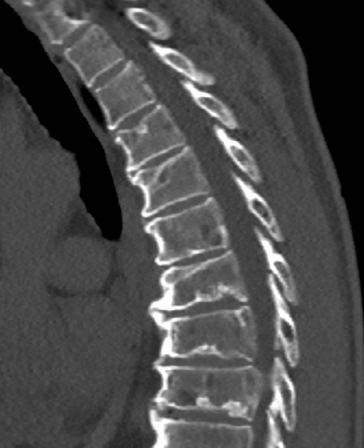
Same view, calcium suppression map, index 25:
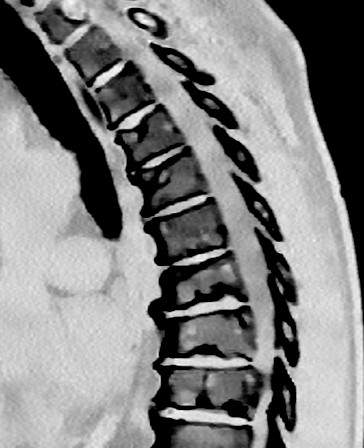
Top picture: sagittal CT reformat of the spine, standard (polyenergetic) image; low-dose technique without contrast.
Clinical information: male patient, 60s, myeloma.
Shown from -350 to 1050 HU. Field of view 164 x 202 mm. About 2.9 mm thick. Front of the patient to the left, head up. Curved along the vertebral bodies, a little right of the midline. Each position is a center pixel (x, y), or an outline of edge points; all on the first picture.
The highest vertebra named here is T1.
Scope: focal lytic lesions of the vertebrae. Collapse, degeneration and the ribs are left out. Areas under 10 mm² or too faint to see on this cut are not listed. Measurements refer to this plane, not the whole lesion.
Vertebrae in view: T1 to T10.
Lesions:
- Osteolytic lesion, partly visible, at center (72, 9); mean about 0 HU.
- Osteolytic lesion, 0.8 x 0.6 cm, at center (187, 396).
- Osteolytic lesion, 0.5 x 0.3 cm, at center (210, 380).